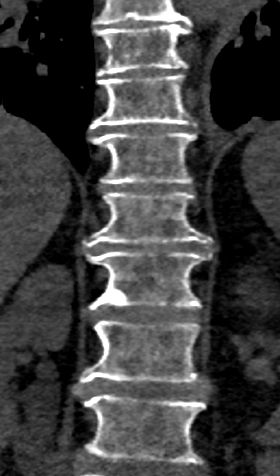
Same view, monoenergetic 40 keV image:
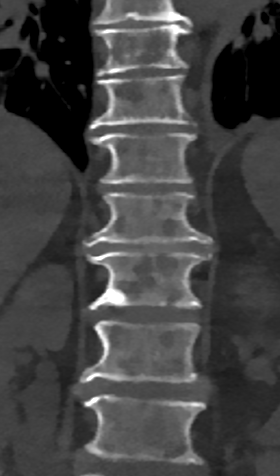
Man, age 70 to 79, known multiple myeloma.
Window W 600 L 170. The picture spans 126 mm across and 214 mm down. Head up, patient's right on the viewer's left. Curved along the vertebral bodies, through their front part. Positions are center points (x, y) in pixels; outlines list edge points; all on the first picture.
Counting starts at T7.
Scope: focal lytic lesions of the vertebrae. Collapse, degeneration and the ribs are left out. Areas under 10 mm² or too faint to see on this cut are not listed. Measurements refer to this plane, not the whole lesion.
First image: spine CT, coronal reformat, conventional reconstruction; unenhanced low-dose dual-energy scan.
Levels shown: T7 to L2.
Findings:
Focal lytic lesion, 17 mm, in 2 parts (size of the first), outline (156, 32) (161, 33) (168, 41) (168, 47) (165, 50) (164, 55) (157, 61) (149, 63) (138, 61) (137, 57) (145, 50) (146, 39) (150, 33) (154, 34) and outline (119, 34) (135, 38) (132, 48) (126, 48) (130, 44) (129, 41) (123, 45) (120, 61) (113, 58) (111, 53). Focal lytic lesion, 14 mm, outline (124, 83) (137, 84) (143, 98) (137, 103) (134, 103) (131, 100) (123, 99) (120, 96) (115, 95) (115, 89). 8 mm focal lytic lesion, at center (170, 227). 20 mm focal lytic lesion, in 2 parts (size of the first), outline (161, 254) (169, 258) (175, 258) (177, 260) (177, 267) (167, 271) (166, 274) (163, 274) (156, 268) (149, 273) (155, 279) (155, 285) (142, 284) (133, 268) (135, 265) (139, 264) (144, 257) (150, 257) (151, 261) (155, 262) (156, 257) and center (130, 286). Focal lytic lesion, 8 mm, in 2 parts (size of the first), center (166, 338) and center (171, 365). Focal lytic lesion, 12 mm, at center (175, 449).
In all, six focal lytic lesions on this image. The largest measures 20 mm.